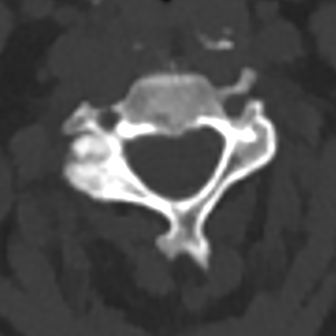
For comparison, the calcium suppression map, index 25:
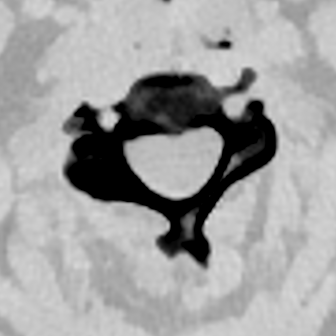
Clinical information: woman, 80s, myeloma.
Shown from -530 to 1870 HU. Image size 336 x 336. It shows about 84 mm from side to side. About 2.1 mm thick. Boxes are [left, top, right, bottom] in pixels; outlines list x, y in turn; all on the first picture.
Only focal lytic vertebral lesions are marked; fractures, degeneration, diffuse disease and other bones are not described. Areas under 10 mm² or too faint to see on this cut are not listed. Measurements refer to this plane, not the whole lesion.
First image: axial CT slice, enlarged on the vertebra, monoenergetic 40 keV image; low-dose technique without contrast.
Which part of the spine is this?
The slice lies in the cervical spine.
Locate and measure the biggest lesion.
No focal lytic lesion is marked on this image.